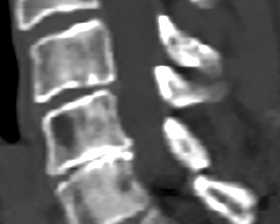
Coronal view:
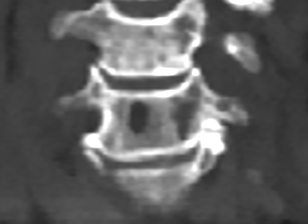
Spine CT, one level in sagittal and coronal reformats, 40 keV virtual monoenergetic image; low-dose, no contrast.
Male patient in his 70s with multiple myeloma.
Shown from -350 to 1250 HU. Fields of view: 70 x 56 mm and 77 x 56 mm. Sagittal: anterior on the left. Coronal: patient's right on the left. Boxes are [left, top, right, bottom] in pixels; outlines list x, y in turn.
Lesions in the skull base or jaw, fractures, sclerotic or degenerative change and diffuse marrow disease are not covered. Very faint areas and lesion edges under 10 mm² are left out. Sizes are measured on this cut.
Cervical spine.
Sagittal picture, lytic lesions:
| Label | Size on this cut | Position |
|---|---|---|
| lytic lesion | 10 mm | [51, 112, 74, 152] |
| lytic lesion | partly shown | outline [75, 192, 80, 193, 81, 201, 94, 223, 80, 223, 74, 210] |
| lytic lesion | 4 mm | [117, 173, 131, 190] |
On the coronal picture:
| Label | Size on this cut | Position |
|---|---|---|
| lytic lesion | 5 mm | [173, 13, 192, 28] |
| lytic lesion | 8 mm | [126, 100, 149, 132] |
| lytic lesion | 11 mm | [171, 97, 199, 138] |
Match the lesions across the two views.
The lesion at [51, 112, 74, 152] (sagittal) is the one at [126, 100, 149, 132] (coronal): 6 mm front to back, 6 mm side to side, 10 mm tall.